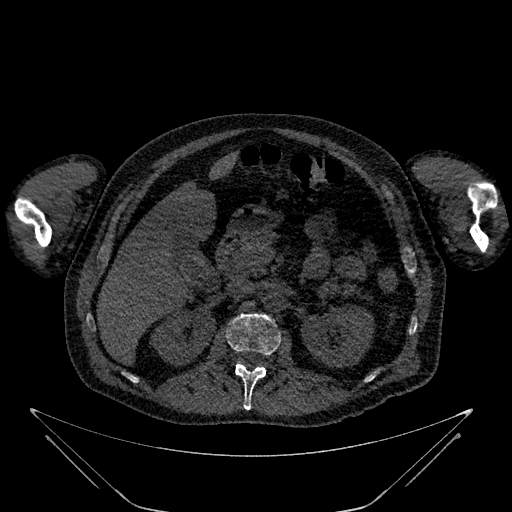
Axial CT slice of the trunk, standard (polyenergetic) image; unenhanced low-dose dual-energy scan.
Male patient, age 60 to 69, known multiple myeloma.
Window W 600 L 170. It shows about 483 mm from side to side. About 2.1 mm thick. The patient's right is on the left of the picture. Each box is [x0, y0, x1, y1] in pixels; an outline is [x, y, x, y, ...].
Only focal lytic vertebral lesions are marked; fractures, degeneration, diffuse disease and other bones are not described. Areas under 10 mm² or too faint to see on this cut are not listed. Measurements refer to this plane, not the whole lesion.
Lumbar spine.
Level: L1.
The vertebra's cross-section is at [226, 314, 281, 409].
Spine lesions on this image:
No lytic lesion is recorded on this cut.